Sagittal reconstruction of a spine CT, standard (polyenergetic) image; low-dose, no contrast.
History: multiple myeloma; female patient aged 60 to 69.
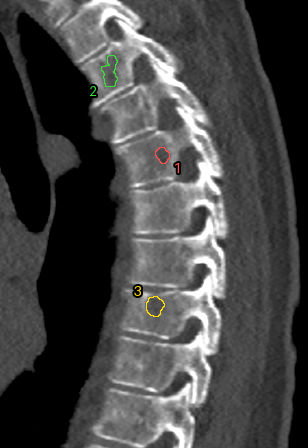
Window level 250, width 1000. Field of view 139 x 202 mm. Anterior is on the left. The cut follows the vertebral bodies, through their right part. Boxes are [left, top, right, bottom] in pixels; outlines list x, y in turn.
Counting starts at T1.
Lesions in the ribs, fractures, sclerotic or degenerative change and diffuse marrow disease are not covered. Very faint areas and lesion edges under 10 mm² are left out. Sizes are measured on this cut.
The image shows T1 to T10.
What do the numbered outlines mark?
1. Osteolytic lesion, 7 by 5 mm, at [156, 148, 168, 162].
2. Osteolytic lesion, 14 by 7 mm, at [102, 56, 116, 85].
3. Osteolytic lesion, 8 by 7 mm, at [147, 297, 163, 315].